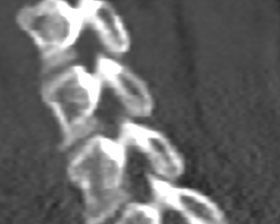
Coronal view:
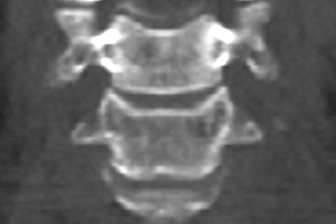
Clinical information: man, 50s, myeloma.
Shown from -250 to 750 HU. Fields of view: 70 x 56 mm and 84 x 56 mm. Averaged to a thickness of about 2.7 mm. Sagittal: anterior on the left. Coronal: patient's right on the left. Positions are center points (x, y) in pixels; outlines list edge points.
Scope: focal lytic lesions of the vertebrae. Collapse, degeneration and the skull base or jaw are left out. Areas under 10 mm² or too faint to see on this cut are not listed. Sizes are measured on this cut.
Spine CT, one level in sagittal and coronal reformats, conventional image; non-contrast, dual-layer spectral CT.
Region: cervical spine.
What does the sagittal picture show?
Osteolytic lesion, 5 mm, at center (70, 108).
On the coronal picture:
Osteolytic lesion, 7 mm, at center (203, 128).
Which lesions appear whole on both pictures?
The lesion at center (70, 108) (sagittal) is the one at center (203, 128) (coronal): 4 mm front to back, 7 mm side to side, 4 mm tall.